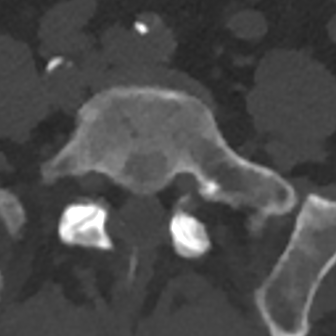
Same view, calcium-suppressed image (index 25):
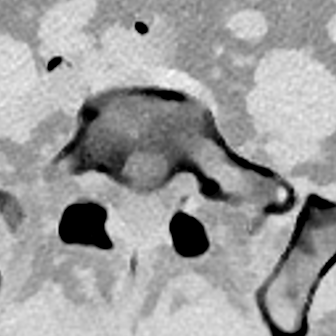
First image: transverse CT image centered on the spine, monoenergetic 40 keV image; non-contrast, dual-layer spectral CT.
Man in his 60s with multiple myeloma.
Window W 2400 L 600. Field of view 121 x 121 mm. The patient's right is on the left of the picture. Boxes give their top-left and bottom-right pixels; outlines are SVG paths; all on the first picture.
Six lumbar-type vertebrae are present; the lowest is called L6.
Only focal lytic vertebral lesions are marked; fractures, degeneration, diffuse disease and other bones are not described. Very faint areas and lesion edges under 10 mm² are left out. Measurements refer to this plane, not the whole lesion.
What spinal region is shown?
Lumbar spine.
Level: L6.
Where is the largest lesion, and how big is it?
No focal lytic lesion is marked on this image.